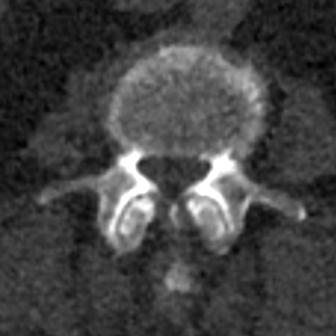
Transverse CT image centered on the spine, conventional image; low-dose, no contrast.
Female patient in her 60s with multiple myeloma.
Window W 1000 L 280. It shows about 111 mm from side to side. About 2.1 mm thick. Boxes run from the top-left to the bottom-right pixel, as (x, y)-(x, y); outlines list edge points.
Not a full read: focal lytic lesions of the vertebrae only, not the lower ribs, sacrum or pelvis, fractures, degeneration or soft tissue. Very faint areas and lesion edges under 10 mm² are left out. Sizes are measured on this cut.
Lumbar spine.
The slice cuts parts of L3 and L4.
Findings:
No focal lytic lesion is marked on this image.